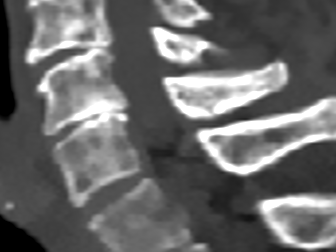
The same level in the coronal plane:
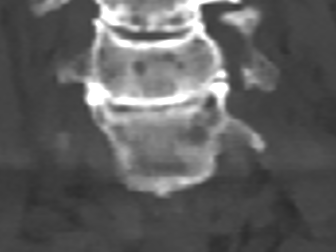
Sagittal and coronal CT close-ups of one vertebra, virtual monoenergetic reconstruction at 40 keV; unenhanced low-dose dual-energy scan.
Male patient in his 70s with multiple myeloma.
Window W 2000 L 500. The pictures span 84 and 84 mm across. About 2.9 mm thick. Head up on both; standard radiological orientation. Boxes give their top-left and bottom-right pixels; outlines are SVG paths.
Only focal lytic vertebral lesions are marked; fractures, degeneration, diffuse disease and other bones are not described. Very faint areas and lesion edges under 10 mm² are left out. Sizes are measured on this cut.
Region: cervical and thoracic spine.
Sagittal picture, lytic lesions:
6 by 4 mm lytic lesion, seen as 2 separate areas, of which the first was measured, x1=65 y1=141 x2=82 y2=163 and x1=76 y1=171 x2=89 y2=192.
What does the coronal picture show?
15 by 8 mm lytic lesion, seen as 2 separate areas, of which the first was measured, x1=131 y1=143 x2=185 y2=176 and x1=175 y1=126 x2=208 y2=145.